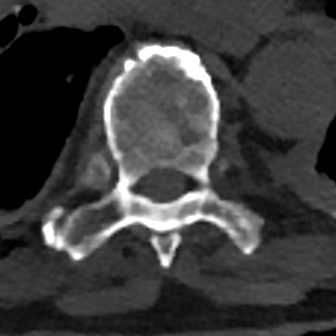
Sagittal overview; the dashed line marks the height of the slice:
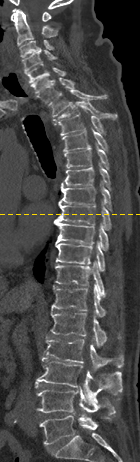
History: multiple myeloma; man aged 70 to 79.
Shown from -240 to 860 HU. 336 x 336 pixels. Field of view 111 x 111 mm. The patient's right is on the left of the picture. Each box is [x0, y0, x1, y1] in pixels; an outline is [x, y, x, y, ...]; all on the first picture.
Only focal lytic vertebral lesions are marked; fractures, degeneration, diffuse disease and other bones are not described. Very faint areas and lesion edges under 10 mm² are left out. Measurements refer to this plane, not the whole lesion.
Top picture: axial CT of the spine, zoomed in, 40 keV virtual monoenergetic image; unenhanced low-dose dual-energy scan.
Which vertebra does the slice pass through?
The slice cuts parts of T7 and T8.
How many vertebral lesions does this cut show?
One focal lytic lesion.
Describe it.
Focal lytic lesion, 15 mm, seen as 3 separate areas, of which the first was measured, outline [172, 107, 179, 109, 186, 124, 201, 134, 201, 139, 197, 143, 186, 145, 182, 143, 178, 135, 178, 125, 170, 119, 168, 114], [187, 88, 207, 111] and [152, 70, 179, 84].